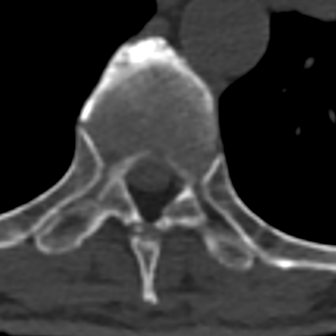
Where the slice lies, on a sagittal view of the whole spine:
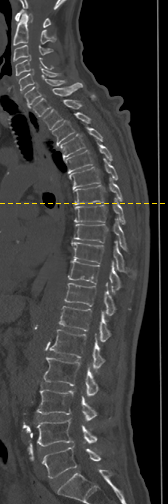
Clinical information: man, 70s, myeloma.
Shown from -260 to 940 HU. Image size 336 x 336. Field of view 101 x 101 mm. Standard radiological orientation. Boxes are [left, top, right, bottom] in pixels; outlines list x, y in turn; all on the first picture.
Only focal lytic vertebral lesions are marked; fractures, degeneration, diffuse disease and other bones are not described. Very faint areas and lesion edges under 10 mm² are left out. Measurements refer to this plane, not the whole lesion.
First image: transverse CT image centered on the spine, conventional reconstruction; low-dose technique without contrast.
Levels in the slice: T6 and T7.
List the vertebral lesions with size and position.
No lytic lesion is recorded on this cut.